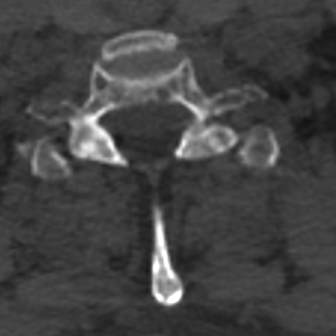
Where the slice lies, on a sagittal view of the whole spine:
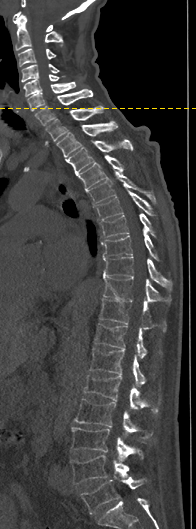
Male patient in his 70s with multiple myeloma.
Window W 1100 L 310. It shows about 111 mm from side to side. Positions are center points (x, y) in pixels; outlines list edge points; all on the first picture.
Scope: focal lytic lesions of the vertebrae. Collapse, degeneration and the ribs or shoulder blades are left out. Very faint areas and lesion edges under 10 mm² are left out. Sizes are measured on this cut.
Top picture: axial CT of the spine, zoomed in, conventional image; unenhanced low-dose dual-energy scan.
The slice cuts parts of C6, C7 and T1.
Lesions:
Lytic lesion, 6 x 2 mm, at center (149, 38). 5 x 4 mm lytic lesion, at center (101, 81). Lytic lesion, 4 x 3 mm, at center (163, 95).
Total: three lytic lesions.